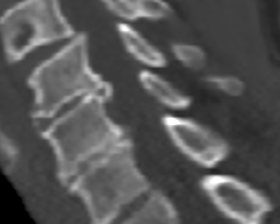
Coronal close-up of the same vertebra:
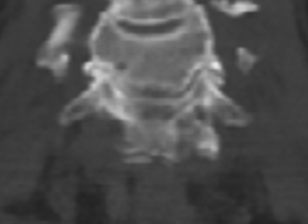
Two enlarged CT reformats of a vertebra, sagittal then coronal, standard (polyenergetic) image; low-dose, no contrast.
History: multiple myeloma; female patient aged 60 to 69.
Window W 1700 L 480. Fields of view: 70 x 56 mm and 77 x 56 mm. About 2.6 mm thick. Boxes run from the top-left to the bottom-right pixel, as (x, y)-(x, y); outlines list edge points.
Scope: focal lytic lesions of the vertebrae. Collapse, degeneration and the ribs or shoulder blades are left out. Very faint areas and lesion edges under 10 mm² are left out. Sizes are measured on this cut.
Region: cervical and thoracic spine.
Centered on C6. Neighbors in view: C4, C5, C7 and T1.
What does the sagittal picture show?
[{"label": "focal osteolytic lesion", "size": "5 x 3 mm", "location": "(18, 24)-(31, 44)"}]
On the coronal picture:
No focal lytic lesion is marked on this image.